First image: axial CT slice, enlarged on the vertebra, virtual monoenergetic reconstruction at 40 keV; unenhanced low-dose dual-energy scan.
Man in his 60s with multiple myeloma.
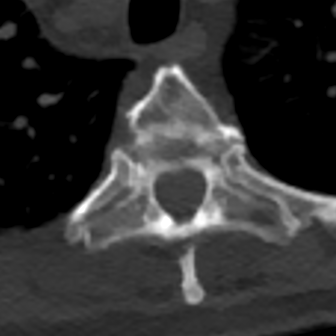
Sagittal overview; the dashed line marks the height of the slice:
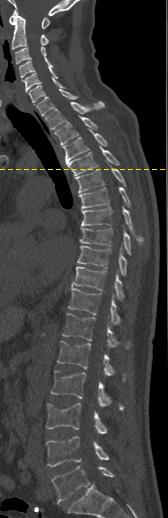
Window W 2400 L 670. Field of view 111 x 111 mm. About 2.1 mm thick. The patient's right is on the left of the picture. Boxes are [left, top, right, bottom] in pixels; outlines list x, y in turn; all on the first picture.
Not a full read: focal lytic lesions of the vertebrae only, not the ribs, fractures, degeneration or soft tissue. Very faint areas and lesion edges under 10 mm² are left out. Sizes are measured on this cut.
Levels in the slice: T4 and T5.
Findings:
10 x 5 mm focal osteolytic lesion, at [138, 107, 166, 125]. 9 x 5 mm focal osteolytic lesion, at [165, 77, 180, 102].
Total: two focal osteolytic lesions.